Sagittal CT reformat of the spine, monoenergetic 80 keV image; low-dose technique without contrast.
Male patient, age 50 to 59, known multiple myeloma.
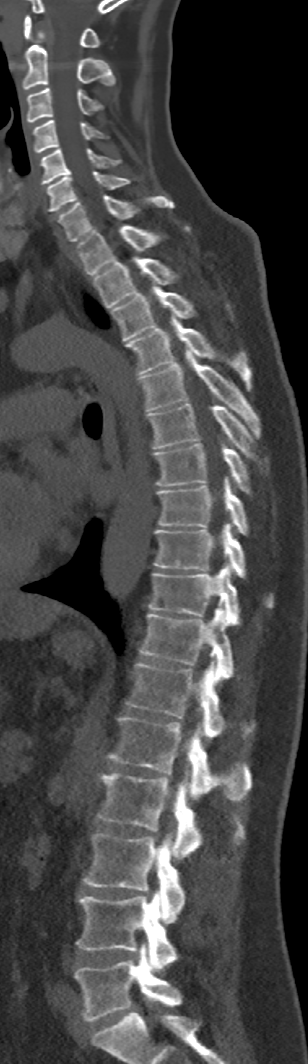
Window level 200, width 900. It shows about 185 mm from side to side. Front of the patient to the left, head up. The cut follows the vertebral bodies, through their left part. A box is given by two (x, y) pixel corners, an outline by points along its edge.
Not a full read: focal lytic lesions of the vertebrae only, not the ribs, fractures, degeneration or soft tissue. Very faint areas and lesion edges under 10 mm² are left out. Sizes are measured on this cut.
The image shows C1 to L5.
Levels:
C1: (23, 16)-(99, 47); C2: (22, 45)-(115, 89); C3: (27, 88)-(102, 122); C4: (33, 120)-(105, 152); C5: (41, 149)-(120, 183); C6: (47, 171)-(130, 211); C7: (58, 195)-(173, 240); T1: (77, 225)-(157, 273); T2: (93, 258)-(174, 307); T3: (111, 287)-(192, 340); T4: (126, 318)-(250, 390); T5: (139, 351)-(260, 436); T6: (147, 404)-(251, 456); T7: (154, 444)-(249, 492); T8: (157, 479)-(247, 534); T9: (154, 524)-(244, 577); T10: (149, 566)-(239, 625); T11: (141, 607)-(232, 682); T12: (126, 663)-(251, 737); L1: (110, 717)-(250, 800); L2: (98, 773)-(242, 858); L3: (84, 834)-(184, 922); L4: (76, 895)-(175, 970); L5: (74, 947)-(180, 1020)
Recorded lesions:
- 12 x 6 mm focal lytic lesion, at (82, 236)-(98, 250).
- 6 x 4 mm focal lytic lesion, at (126, 322)-(133, 330).
- 9 x 5 mm focal lytic lesion, at (189, 454)-(196, 468).
- 7 x 5 mm focal lytic lesion, at (167, 512)-(175, 521).
- 6 x 4 mm focal lytic lesion, at (158, 598)-(164, 607).
- 9 x 6 mm focal lytic lesion, at (134, 794)-(144, 805).
- 5 x 3 mm focal lytic lesion, at (119, 972)-(126, 979).